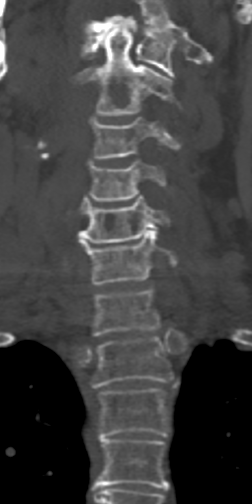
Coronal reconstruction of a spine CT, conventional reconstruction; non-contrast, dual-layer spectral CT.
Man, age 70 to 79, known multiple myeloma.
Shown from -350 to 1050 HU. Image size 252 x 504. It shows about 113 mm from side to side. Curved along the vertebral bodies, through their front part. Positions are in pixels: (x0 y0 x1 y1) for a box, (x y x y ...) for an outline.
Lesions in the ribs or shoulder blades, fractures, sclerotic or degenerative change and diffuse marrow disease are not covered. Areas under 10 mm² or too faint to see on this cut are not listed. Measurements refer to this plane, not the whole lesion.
The image shows C1 to T4.
Levels:
C1: (81 15 212 75); C2: (72 26 173 115); C3: (89 117 180 159); C4: (88 161 165 201); C5: (79 196 169 243); C6: (79 230 177 285); C7: (92 291 160 335); T1: (92 336 173 386); T2: (98 389 171 437); T3: (94 439 169 487); T4: (94 489 164 503)
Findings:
15 mm focal osteolytic lesion, outline (123 77 129 77 131 80 128 82 128 103 124 107 119 108 112 103 107 86 110 81 114 81 115 84 121 83); about 60 HU inside. Focal osteolytic lesion, 5 mm, at (127 129 136 139). Focal osteolytic lesion, 10 mm, at (103 213 115 234); about 20 HU inside. Focal osteolytic lesion, 10 mm, at (127 211 141 233); about 70 HU inside. Focal osteolytic lesion, 11 mm, in 2 parts (size of the first), (101 257 119 278) and (122 251 142 266). Focal osteolytic lesion, 7 mm, at (105 347 116 359). 6 mm focal osteolytic lesion, at (155 364 167 372). 8 mm focal osteolytic lesion, at (110 398 117 414).
Total: eight focal osteolytic lesions. Largest: 15 mm.